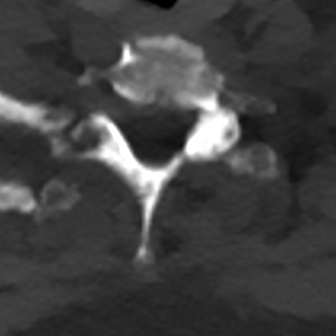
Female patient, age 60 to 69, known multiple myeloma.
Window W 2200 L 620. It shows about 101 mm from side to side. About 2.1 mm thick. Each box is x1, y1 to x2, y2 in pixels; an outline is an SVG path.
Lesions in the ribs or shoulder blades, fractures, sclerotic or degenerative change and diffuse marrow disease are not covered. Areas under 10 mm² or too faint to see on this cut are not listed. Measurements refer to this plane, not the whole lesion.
Axial CT of the spine, zoomed in, 40 keV virtual monoenergetic image; unenhanced low-dose dual-energy scan.
Cervical and thoracic spine.
Spine lesions on this image:
No lytic lesion is recorded on this cut.